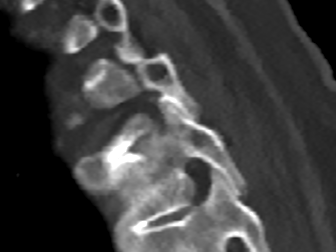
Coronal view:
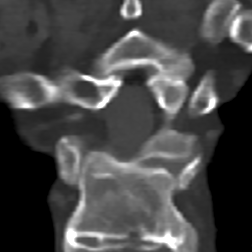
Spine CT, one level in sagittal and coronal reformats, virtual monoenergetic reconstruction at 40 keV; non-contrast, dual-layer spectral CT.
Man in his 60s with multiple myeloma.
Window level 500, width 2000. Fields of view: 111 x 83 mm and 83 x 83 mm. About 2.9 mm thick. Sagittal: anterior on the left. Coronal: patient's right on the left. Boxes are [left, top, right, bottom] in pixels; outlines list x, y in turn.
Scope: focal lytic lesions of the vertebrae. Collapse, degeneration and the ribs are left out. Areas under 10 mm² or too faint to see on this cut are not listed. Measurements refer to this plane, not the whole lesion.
Thoracic spine.
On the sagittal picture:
- Lytic lesion, 6 by 5 mm, at [102, 6, 116, 21].
- Lytic lesion, 7 by 5 mm, at [147, 64, 166, 80].
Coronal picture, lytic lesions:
- Lytic lesion, 8 by 5 mm, at [74, 81, 96, 97].
- Lytic lesion, partly visible, at [106, 248, 143, 251].
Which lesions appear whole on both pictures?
Sagittal [147, 64, 166, 80] matches coronal [74, 81, 96, 97]; AP 6 mm, transverse 7 mm, craniocaudal 5 mm.